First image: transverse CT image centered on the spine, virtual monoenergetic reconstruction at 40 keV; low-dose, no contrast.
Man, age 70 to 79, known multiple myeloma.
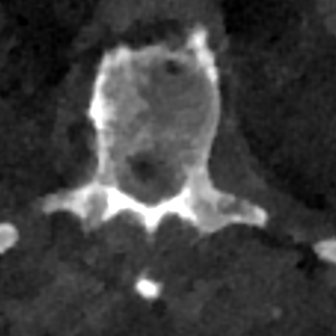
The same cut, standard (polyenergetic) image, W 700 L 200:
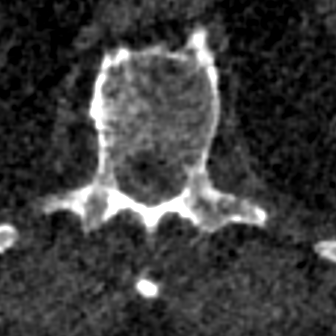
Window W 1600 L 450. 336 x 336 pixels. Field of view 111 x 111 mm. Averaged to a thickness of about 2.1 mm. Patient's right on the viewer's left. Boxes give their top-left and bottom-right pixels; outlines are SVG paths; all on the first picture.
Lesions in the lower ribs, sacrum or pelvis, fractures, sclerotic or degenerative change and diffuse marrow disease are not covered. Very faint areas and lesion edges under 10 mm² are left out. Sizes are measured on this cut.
Region: thoracic and lumbar spine.
The vertebra's cross-section is at x1=45 y1=28 x2=266 y2=233.
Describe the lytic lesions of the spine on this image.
[{"label": "focal osteolytic lesion", "size": "5 mm", "location": "x1=167 y1=61 x2=180 y2=74"}]